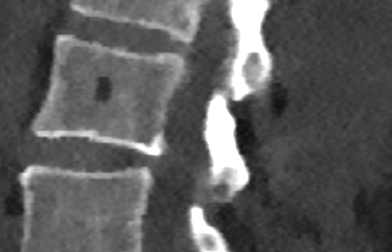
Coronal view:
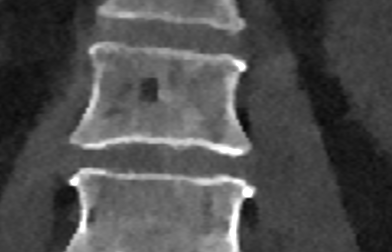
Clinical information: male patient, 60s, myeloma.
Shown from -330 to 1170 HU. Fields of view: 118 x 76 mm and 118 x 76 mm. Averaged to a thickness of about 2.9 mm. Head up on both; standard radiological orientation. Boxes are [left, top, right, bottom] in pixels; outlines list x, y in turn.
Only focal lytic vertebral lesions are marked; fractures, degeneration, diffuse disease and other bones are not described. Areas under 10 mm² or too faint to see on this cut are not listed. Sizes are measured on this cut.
Two enlarged CT reformats of a vertebra, sagittal then coronal, monoenergetic 40 keV image; unenhanced low-dose dual-energy scan.
The pictures show the lumbar spine.
The pictures are centered on L2. Also in view: L1 and L3.
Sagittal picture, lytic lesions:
- Osteolytic lesion, 8 x 5 mm, outline [100, 77, 106, 77, 111, 84, 111, 96, 104, 103, 96, 100, 96, 86].
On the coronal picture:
- Osteolytic lesion, 9 x 6 mm, outline [140, 78, 157, 80, 155, 103, 149, 104, 139, 98].
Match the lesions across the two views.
Sagittal [96, 77, 111, 103] matches coronal [138, 78, 157, 104]; AP 5 mm, transverse 6 mm, craniocaudal 8 mm.